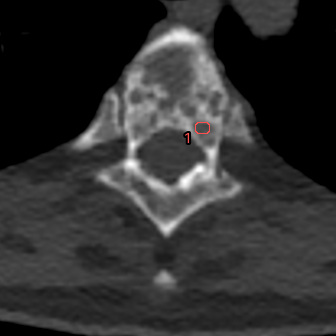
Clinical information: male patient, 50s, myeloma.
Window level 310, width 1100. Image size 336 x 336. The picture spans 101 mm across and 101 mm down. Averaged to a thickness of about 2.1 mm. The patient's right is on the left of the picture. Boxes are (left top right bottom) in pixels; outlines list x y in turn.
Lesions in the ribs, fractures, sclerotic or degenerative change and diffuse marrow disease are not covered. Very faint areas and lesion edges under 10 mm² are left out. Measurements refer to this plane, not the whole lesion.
Axial CT slice, enlarged on the vertebra, monoenergetic 80 keV image; unenhanced low-dose dual-energy scan.
Thoracic spine.
The slice cuts parts of T4 and T5.
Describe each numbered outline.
1. 4 x 3 mm focal lytic lesion, at (196 123 208 132).